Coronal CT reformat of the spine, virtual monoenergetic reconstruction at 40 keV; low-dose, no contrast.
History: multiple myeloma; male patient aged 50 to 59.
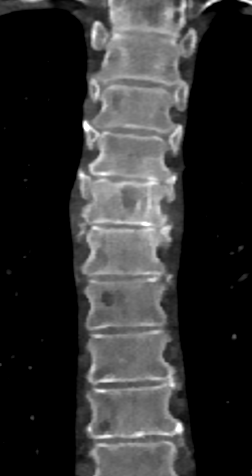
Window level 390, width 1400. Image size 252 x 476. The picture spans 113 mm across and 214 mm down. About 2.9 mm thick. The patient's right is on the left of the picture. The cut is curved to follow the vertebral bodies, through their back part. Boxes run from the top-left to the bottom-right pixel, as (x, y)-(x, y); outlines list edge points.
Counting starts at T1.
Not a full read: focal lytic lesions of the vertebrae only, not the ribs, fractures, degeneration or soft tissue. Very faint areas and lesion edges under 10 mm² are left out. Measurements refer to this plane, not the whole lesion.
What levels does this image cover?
Levels shown: T1 to T10.
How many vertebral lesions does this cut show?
Five lytic lesions.
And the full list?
Lytic lesion, 5 x 3 mm, at (108, 58)-(118, 64).
Lytic lesion, 7 x 5 mm, at (102, 291)-(113, 305).
Lytic lesion, 9 x 5 mm, at (95, 367)-(114, 377).
Lytic lesion, 14 x 6 mm, at (92, 395)-(118, 417).
Lytic lesion, 6 x 5 mm, at (97, 419)-(109, 431).